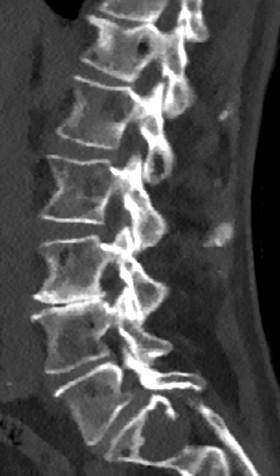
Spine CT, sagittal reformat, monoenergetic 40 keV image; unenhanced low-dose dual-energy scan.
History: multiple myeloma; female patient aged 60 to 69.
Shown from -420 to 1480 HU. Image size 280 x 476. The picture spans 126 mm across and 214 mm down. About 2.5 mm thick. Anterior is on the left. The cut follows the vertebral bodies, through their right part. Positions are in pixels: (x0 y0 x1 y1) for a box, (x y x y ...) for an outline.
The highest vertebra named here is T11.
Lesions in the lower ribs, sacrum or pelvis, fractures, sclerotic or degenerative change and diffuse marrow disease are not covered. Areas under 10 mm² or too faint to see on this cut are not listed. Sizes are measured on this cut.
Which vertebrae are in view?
The image shows T11 to L5.
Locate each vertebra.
T11: (99 0 208 41); T12: (82 16 189 116); L1: (56 76 173 183); L2: (40 155 230 249); L3: (34 227 165 319); L4: (32 288 171 373); L5: (54 355 202 444)
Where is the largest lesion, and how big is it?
Focal osteolytic lesion, 15 mm, outline (86 182 92 187 90 190 92 192 96 187 93 182 99 182 100 186 106 188 103 193 94 195 91 198 95 205 92 209 84 212 81 200 87 197 84 195 84 187 87 185).
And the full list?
- Focal osteolytic lesion, 7 mm, at (137 42 149 55).
- Focal osteolytic lesion, 13 mm, outline (109 94 114 96 117 102 122 103 121 108 125 116 119 118 117 121 115 121 111 112 106 112 104 110 103 105).
- Focal osteolytic lesion, 15 mm, outline (86 182 92 187 90 190 92 192 96 187 93 182 99 182 100 186 106 188 103 193 94 195 91 198 95 205 92 209 84 212 81 200 87 197 84 195 84 187 87 185).
- Focal osteolytic lesion, 13 mm, at (60 244 81 264).
- Focal osteolytic lesion, 4 mm, at (84 321 93 328).
- Focal osteolytic lesion, 5 mm, at (90 345 97 354).
- Focal osteolytic lesion, 6 mm, at (84 384 96 396).